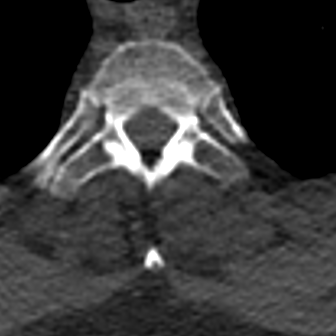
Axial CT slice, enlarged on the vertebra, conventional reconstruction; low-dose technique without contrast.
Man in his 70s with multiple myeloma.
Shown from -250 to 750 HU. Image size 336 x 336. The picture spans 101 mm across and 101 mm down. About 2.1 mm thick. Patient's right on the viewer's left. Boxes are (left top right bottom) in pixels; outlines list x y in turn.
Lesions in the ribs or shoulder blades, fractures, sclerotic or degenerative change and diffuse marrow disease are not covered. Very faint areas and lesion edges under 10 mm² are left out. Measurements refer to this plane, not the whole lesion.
The slice lies in the thoracic spine.
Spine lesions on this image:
4 x 3 mm focal lytic lesion, at (125 49 139 60).